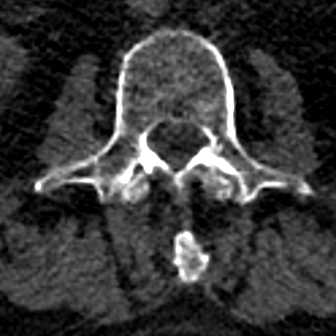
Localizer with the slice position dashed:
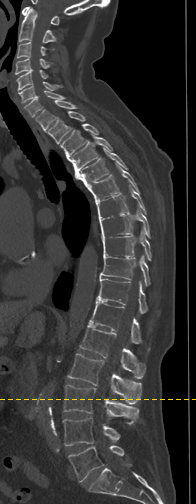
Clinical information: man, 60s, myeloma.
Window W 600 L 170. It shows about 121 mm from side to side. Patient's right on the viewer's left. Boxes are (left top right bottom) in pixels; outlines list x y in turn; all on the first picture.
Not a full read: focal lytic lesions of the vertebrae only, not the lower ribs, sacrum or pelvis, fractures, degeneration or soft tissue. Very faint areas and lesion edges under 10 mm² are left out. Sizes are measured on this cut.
First image: spine CT, axial close-up, conventional reconstruction; low-dose technique without contrast.
The slice cuts parts of L2 and L3.
The vertebra's cross-section is at (35 30 311 203).
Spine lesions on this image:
No lytic lesion was outlined on this cut.